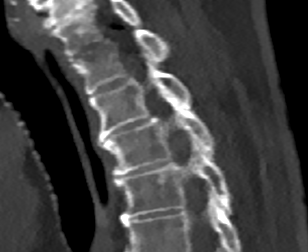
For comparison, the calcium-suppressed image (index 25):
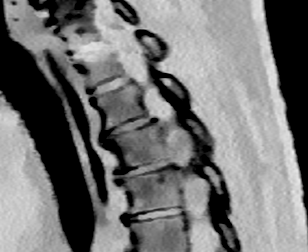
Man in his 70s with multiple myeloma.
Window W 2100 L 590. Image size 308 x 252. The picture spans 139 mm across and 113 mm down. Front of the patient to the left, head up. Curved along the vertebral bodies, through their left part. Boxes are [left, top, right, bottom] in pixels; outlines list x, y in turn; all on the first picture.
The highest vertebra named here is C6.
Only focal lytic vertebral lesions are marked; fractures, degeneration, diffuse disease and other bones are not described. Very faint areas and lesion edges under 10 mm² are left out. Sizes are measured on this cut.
First image: spine CT, sagittal reformat, 40 keV virtual monoenergetic image; non-contrast, dual-layer spectral CT.
Vertebrae in view: C6 to T5.
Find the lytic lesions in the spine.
6 x 5 mm focal osteolytic lesion, at [86, 54, 96, 64]. Focal osteolytic lesion, 6 x 3 mm, at [125, 86, 136, 93].
In all, two focal osteolytic lesions on this image.